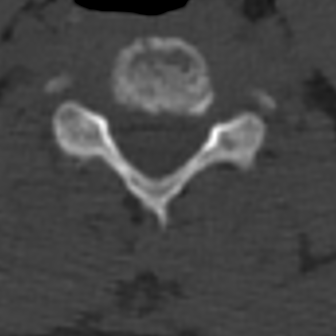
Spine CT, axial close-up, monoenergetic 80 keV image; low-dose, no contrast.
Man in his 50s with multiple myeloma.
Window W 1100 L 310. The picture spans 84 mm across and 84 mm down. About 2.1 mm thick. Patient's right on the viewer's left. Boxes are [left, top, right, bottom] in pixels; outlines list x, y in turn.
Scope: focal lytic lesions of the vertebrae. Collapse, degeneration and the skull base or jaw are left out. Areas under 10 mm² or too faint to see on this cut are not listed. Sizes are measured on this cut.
Region: cervical spine.
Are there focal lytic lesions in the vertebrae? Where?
1.4 x 0.5 cm osteolytic lesion, at [132, 50, 188, 72].
Total: one osteolytic lesion.